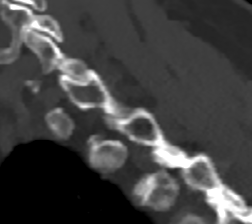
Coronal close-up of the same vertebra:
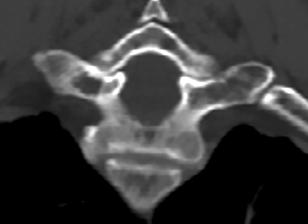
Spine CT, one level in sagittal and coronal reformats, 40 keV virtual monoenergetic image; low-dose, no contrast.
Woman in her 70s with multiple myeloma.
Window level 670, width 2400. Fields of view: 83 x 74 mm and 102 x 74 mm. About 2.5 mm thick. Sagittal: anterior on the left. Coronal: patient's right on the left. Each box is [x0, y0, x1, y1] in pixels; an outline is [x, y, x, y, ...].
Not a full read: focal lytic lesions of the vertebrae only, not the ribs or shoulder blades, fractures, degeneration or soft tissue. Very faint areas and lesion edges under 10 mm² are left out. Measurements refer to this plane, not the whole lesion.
Region: cervical and thoracic spine.
The pictures are centered on T1. Also in view: C6, C7, T2, T3 and T4.
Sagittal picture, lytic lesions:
- Focal lytic lesion, 5 x 4 mm, at [135, 121, 149, 132].
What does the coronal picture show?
- Focal lytic lesion, 6 x 4 mm, at [82, 79, 99, 92].
- Focal lytic lesion, 10 x 7 mm, at [125, 173, 156, 194].